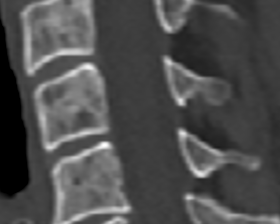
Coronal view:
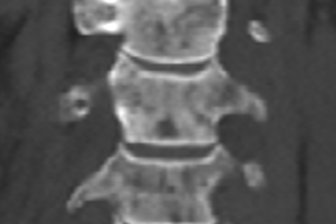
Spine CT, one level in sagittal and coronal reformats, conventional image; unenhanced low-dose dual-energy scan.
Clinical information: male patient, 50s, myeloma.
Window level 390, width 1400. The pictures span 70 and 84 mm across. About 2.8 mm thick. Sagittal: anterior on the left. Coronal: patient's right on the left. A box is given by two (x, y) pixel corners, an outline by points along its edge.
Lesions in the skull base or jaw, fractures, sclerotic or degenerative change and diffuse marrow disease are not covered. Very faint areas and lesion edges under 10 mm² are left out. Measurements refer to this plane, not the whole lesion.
Region: cervical spine.
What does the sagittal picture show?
[{"label": "focal lytic lesion", "size": "5 mm", "location": "(75, 113)-(93, 128)"}]
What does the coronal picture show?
[{"label": "focal lytic lesion", "size": "5 mm", "location": "(159, 120)-(176, 135)"}]
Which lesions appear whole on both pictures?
The lesion at (75, 113)-(93, 128) (sagittal) is the one at (159, 120)-(176, 135) (coronal): 5 mm front to back, 4 mm side to side, 4 mm tall.